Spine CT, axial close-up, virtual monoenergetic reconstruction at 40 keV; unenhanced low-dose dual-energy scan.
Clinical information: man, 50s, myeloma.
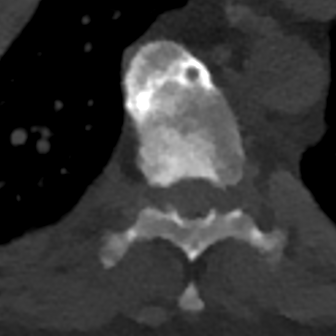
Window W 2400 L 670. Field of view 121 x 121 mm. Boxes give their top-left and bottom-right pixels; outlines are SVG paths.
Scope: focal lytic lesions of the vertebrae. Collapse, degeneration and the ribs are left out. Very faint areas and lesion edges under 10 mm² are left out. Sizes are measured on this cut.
Thoracic spine.
The vertebra's cross-section is at x1=101 y1=41 x2=282 y2=265.
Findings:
No lytic lesion was outlined on this cut.